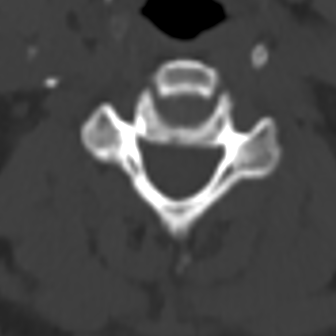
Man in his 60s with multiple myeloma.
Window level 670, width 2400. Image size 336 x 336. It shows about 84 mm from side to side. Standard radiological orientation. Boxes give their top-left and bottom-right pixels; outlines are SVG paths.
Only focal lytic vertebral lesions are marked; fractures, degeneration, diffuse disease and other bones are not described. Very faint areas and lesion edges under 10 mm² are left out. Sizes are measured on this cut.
Axial CT slice, enlarged on the vertebra, monoenergetic 40 keV image; unenhanced low-dose dual-energy scan.
The slice lies in the cervical spine.
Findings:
No lytic lesion was outlined on this cut.